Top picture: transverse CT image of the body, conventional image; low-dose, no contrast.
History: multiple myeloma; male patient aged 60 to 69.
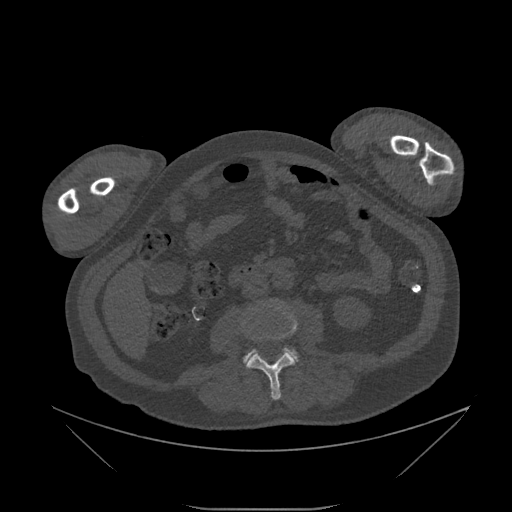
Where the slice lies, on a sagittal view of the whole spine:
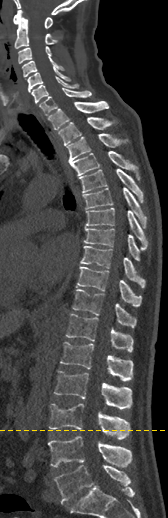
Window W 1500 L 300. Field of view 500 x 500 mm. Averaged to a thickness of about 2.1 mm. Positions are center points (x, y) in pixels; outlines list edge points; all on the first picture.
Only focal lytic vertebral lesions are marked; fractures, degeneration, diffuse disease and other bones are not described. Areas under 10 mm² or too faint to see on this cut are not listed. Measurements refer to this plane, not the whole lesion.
The slice cuts parts of L3 and L4.
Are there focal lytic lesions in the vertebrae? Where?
No focal lytic lesion is marked on this image.